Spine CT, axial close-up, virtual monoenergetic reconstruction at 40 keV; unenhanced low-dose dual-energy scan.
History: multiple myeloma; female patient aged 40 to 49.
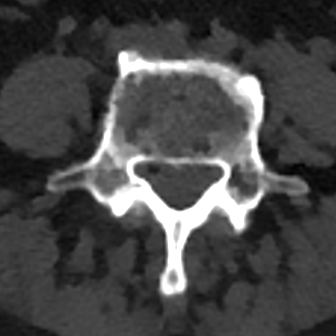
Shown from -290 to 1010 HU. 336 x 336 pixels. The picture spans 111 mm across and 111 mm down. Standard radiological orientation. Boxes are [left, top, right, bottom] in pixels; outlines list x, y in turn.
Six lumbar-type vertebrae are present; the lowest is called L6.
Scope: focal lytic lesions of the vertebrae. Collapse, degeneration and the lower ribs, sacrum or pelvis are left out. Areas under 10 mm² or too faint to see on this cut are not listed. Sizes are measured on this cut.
Lumbar spine.
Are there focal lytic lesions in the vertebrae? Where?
| Label | Size on this cut | Position |
|---|---|---|
| lytic lesion | 0.5 x 0.4 cm | [196, 141, 209, 152] |